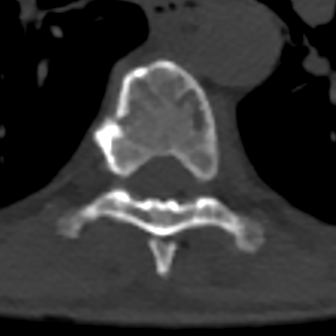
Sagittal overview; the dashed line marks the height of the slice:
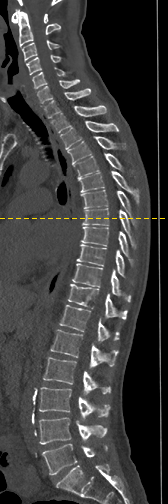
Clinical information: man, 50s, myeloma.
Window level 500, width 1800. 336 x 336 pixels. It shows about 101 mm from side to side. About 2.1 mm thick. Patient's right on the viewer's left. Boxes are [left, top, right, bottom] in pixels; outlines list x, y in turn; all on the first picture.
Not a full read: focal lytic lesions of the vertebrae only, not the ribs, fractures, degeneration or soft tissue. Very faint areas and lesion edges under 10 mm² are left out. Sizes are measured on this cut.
First image: axial CT slice, enlarged on the vertebra, 40 keV virtual monoenergetic image; low-dose technique without contrast.
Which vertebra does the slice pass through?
Levels in the slice: T6 and T7.
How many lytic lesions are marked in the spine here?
One osteolytic lesion.
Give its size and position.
Osteolytic lesion, 12 by 7 mm, outline [186, 92, 195, 93, 198, 107, 204, 117, 199, 129, 193, 126, 193, 105, 187, 100, 182, 106, 175, 105].